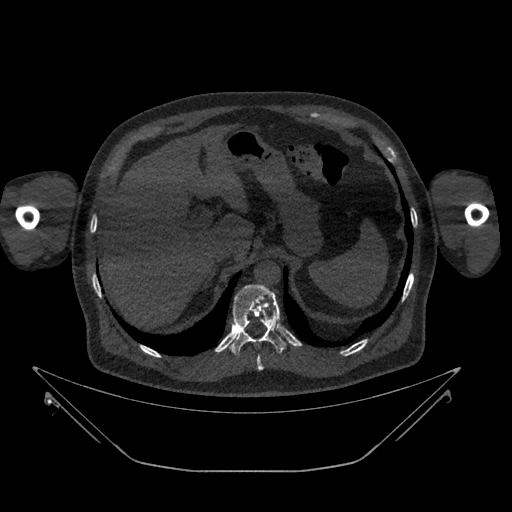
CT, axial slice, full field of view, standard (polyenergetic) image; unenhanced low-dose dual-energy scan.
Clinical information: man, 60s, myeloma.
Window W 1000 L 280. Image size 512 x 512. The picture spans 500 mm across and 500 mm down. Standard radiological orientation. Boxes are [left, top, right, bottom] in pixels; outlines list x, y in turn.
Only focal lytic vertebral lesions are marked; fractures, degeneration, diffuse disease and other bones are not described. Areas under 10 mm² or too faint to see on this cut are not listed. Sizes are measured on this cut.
Thoracic spine.
The vertebra's cross-section is at [229, 285, 286, 354].
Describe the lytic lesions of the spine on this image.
22 mm focal osteolytic lesion, in 3 parts (size of the first), [260, 295, 275, 316], [248, 311, 259, 320] and [260, 314, 263, 317]. Focal osteolytic lesion, 9 mm, at [269, 331, 275, 338].
In all, two focal osteolytic lesions on this image. The largest measures 22 mm.